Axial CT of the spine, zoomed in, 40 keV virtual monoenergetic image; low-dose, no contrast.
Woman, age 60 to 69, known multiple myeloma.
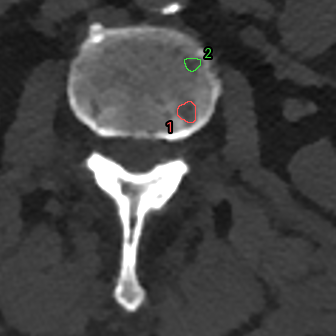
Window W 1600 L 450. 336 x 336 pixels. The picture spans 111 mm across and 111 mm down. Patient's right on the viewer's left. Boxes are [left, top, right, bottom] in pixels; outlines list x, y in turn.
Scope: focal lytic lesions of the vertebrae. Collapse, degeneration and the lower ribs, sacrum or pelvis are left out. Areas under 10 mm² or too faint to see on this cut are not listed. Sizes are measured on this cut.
Lumbar spine.
This is L2.
The vertebra's cross-section is at [67, 25, 219, 310].
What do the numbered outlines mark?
1. 6 x 5 mm osteolytic lesion, at [178, 102, 194, 121].
2. 5 x 4 mm osteolytic lesion, at [185, 59, 199, 70].